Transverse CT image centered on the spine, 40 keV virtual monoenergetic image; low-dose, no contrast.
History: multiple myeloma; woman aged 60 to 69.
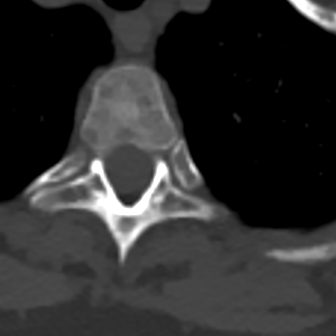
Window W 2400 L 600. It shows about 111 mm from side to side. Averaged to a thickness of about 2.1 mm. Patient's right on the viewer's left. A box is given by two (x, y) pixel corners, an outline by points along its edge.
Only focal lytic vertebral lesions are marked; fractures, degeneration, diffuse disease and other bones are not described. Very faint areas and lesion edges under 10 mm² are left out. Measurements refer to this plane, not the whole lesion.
Thoracic spine.
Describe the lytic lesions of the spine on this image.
| Finding | Size | Location |
|---|---|---|
| osteolytic lesion | 5 mm | (101, 87)-(112, 98) |
| osteolytic lesion | 5 mm | (136, 96)-(150, 107) |